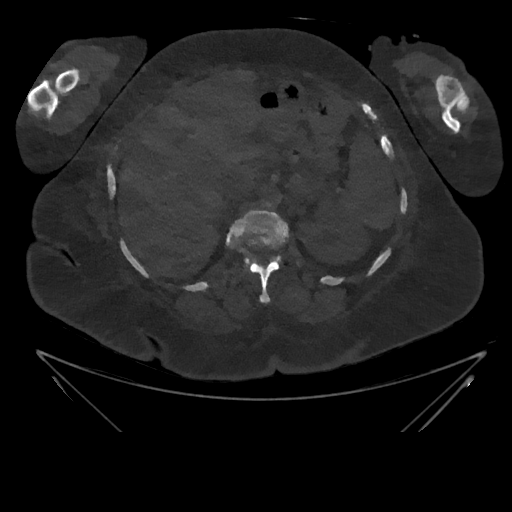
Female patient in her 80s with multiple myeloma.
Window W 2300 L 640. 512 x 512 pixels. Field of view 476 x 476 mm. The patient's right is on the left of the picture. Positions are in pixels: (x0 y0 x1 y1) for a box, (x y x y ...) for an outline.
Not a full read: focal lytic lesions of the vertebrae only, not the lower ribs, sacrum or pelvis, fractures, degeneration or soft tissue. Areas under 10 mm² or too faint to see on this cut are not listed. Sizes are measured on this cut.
Transverse CT image of the body, 40 keV virtual monoenergetic image; unenhanced low-dose dual-energy scan.
The slice lies in the lumbar spine.
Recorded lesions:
No lytic lesion is recorded on this cut.